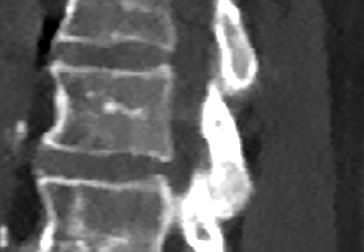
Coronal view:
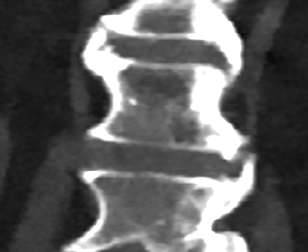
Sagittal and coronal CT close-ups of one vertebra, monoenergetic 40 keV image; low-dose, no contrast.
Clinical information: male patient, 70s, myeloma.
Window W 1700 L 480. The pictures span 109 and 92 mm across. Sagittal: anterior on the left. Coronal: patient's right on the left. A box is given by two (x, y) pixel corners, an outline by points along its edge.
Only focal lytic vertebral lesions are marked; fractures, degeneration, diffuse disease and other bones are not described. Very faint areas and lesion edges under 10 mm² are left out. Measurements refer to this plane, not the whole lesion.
The pictures show the thoracic and lumbar spine.
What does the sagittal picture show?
- 8 by 5 mm osteolytic lesion, at (60, 125)-(85, 143).
- 10 by 6 mm osteolytic lesion, at (53, 186)-(72, 219).
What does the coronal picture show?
- 8 by 6 mm osteolytic lesion, at (170, 122)-(197, 141).
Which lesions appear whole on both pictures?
Sagittal (60, 125)-(85, 143) matches coronal (170, 122)-(197, 141); AP 8 mm, transverse 8 mm, craniocaudal 6 mm.